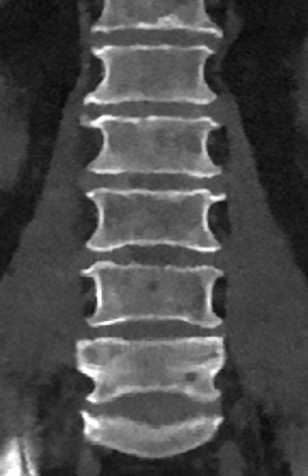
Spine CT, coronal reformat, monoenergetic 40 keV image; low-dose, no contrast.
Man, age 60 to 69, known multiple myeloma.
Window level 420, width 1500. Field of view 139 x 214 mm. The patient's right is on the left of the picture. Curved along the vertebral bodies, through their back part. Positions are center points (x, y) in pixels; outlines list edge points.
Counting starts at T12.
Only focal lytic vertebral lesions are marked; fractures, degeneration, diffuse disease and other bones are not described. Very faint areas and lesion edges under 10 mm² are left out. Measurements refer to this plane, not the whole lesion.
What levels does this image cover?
Levels shown: T12 to L5.
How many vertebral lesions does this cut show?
Two osteolytic lesions.
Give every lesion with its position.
- 16 mm osteolytic lesion, at center (186, 139).
- 5 mm osteolytic lesion, at center (191, 377).